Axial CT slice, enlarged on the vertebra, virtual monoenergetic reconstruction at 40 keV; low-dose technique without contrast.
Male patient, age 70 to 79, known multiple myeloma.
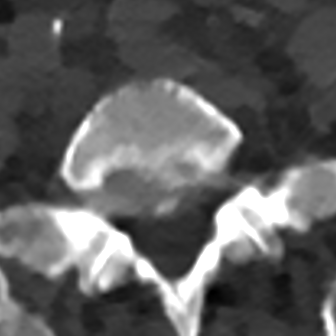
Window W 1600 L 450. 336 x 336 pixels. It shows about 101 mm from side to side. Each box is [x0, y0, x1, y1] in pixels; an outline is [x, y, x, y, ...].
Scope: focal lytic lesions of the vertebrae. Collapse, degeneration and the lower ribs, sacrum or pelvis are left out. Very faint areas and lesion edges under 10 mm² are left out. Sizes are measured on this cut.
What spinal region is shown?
The slice lies in the lumbar spine.
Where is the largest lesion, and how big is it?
No focal lytic lesion is marked on this image.